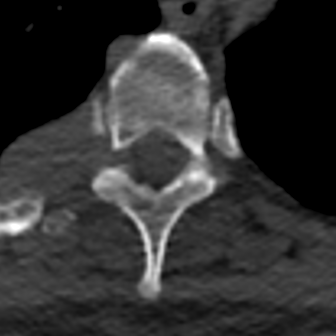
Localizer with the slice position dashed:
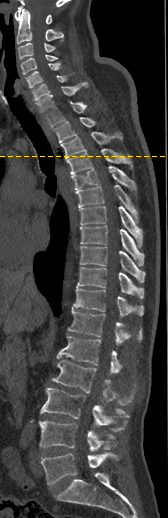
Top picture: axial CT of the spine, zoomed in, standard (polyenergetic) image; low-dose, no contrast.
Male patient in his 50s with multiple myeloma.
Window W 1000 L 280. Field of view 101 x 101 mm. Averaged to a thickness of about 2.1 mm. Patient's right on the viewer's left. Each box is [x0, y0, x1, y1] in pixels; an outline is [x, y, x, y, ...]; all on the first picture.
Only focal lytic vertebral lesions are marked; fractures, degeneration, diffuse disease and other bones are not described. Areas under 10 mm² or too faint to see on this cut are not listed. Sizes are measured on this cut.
Levels in the slice: T3, T4 and T5.
Spine lesions on this image:
No lytic lesion is recorded on this cut.